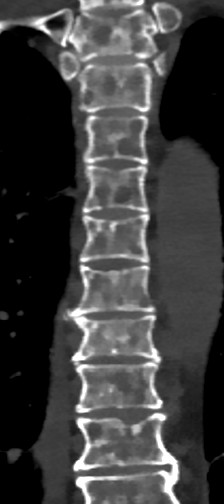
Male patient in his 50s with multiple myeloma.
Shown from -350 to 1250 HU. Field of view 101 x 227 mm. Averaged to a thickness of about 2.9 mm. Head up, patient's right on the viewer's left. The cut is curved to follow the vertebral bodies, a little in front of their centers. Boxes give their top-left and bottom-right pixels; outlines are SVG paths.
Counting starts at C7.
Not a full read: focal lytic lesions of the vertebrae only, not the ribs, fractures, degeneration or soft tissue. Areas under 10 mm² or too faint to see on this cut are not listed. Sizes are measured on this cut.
Coronal CT reformat of the spine, monoenergetic 40 keV image; low-dose, no contrast.
The image shows C7 to T10.
Lesions:
| Finding | Size | Location |
|---|---|---|
| osteolytic lesion | 1.6 x 0.9 cm | in 2 parts (size of the first), outline M134 17L138 18L137 20L141 27L135 33L137 38H146V44L151 47L144 48L138 52L131 48V35L134 33L131 19Z and x1=93 y1=25 x2=111 y2=44 |
| osteolytic lesion | 1.6 x 0.9 cm | in 3 parts (size of the first), x1=125 y1=70 x2=145 y2=104, x1=100 y1=72 x2=115 y2=95 and x1=84 y1=90 x2=92 y2=103 |
| osteolytic lesion | 2.0 x 1.3 cm | in 2 parts (size of the first), x1=93 y1=120 x2=123 y2=155 and x1=118 y1=119 x2=141 y2=156 |
| osteolytic lesion | 1.3 x 0.7 cm | in 2 parts (size of the first), x1=113 y1=187 x2=138 y2=202 and x1=95 y1=183 x2=109 y2=205 |
| osteolytic lesion | 1.6 x 1.2 cm | in 2 parts (size of the first), x1=115 y1=220 x2=140 y2=252 and x1=89 y1=235 x2=107 y2=252 |
| osteolytic lesion | 1.3 x 0.9 cm | x1=87 y1=275 x2=111 y2=298 |
| osteolytic lesion | 0.5 x 0.4 cm | x1=139 y1=297 x2=149 y2=306 |
| osteolytic lesion | 0.6 x 0.4 cm | x1=129 y1=332 x2=138 y2=345 |
| osteolytic lesion | 3.0 x 1.4 cm | outline M123 371L134 377L127 380L131 388H136L138 386V374H140L145 381L147 386L143 391L145 398L142 403H131H133L135 399L133 394H125L104 378H96L91 383L85 376V373H91L95 378H102L106 375H113Z |
| osteolytic lesion | 1.7 x 0.8 cm | in 3 parts (size of the first), outline M149 421L155 422L151 433L155 439V443L152 446L159 451L156 453L151 451L147 455L142 456V449L146 446V442L140 436V433Z, outline M111 441L114 444L119 442L125 444L130 454L125 459H122L116 455L118 449L113 448L110 452H97L91 459L96 449Z and x1=87 y1=424 x2=100 y2=440 |
| osteolytic lesion | partly shown | in 2 parts, x1=89 y1=481 x2=137 y2=503 and x1=148 y1=484 x2=168 y2=503 |